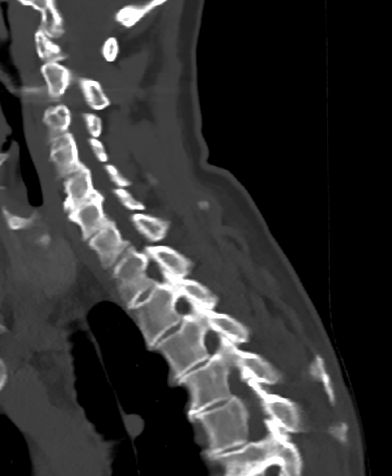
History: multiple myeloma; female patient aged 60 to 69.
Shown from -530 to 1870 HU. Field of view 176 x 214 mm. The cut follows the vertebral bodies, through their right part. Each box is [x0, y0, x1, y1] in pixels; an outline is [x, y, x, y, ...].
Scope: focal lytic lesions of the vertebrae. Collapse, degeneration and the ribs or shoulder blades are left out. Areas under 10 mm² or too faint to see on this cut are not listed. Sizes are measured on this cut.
Spine CT, sagittal reformat, 40 keV virtual monoenergetic image; non-contrast, dual-layer spectral CT.
Levels shown: C1 to T6.
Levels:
C1: [35, 30, 117, 61]; C2: [41, 62, 109, 108]; C3: [43, 104, 101, 140]; C4: [50, 134, 107, 175]; C5: [64, 165, 126, 208]; C6: [68, 188, 142, 239]; C7: [89, 214, 168, 264]; T1: [113, 245, 187, 306]; T2: [133, 271, 216, 345]; T3: [157, 301, 248, 377]; T4: [179, 336, 333, 413]; T5: [196, 379, 342, 452]; T6: [217, 421, 302, 475]
Findings:
No focal lytic lesion is marked on this image.